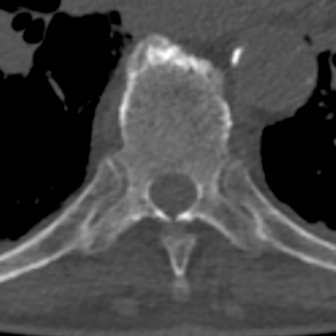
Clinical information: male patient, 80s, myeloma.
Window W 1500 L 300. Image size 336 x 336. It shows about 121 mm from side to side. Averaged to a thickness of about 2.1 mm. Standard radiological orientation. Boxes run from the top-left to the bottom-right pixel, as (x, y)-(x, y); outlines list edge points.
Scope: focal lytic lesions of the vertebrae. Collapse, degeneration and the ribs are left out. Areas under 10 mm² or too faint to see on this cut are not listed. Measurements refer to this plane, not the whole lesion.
Axial CT of the spine, zoomed in, standard (polyenergetic) image; unenhanced low-dose dual-energy scan.
The slice lies in the thoracic spine.
The vertebra's cross-section is at (86, 35)-(260, 251).
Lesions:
No lytic lesion is recorded on this cut.